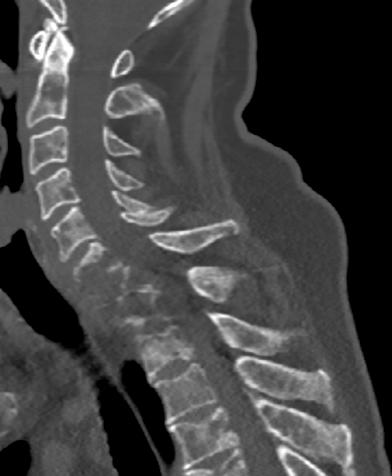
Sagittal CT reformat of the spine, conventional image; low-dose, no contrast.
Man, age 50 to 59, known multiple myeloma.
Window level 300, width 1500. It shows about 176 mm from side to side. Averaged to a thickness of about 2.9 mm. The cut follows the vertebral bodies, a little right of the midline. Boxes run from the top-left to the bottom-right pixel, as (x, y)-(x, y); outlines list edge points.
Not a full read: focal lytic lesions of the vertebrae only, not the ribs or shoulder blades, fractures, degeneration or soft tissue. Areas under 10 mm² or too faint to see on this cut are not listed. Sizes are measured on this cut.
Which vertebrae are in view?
Levels shown: C1 to T5.
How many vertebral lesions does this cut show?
Nine lytic lesions.
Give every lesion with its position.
11 by 7 mm lytic lesion, at (43, 82)-(62, 100); mean about 80 HU.
4 by 3 mm lytic lesion, at (37, 151)-(44, 160).
6 by 5 mm lytic lesion, at (61, 187)-(72, 199).
5 by 4 mm lytic lesion, at (60, 223)-(68, 232).
22 by 18 mm lytic lesion, in 4 parts (size of the first), outline (104, 254) (114, 256) (112, 262) (105, 269) (107, 272) (109, 274) (119, 274) (122, 277) (120, 294) (115, 302) (110, 302) (104, 295) (84, 287) (79, 277) (84, 266) (96, 263), (126, 271)-(152, 316), (147, 318)-(165, 329) and (173, 331)-(182, 338); mean about 40 HU.
11 by 4 mm lytic lesion, at (189, 374)-(210, 385).
13 by 8 mm lytic lesion, at (184, 431)-(205, 458); mean about 90 HU.
10 by 6 mm lytic lesion, at (208, 421)-(222, 439).
Partly shown lytic lesion, at (212, 457)-(241, 475).